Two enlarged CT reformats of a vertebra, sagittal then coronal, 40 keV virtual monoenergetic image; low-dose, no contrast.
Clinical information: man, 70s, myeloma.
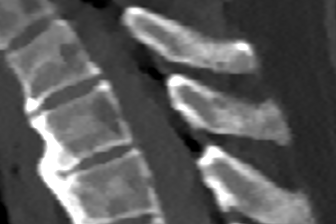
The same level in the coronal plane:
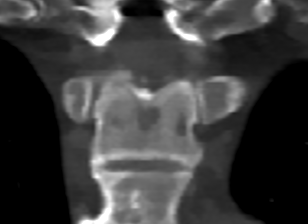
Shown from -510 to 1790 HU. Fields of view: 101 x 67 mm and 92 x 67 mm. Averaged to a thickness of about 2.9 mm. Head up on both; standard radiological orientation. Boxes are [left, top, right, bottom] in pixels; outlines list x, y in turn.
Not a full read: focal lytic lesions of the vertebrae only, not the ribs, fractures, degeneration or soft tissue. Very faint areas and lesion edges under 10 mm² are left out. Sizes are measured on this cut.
Thoracic spine.
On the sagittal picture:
Partly shown osteolytic lesion, at [20, 0, 39, 13].
6 x 5 mm osteolytic lesion, at [60, 44, 76, 61].
12 x 6 mm osteolytic lesion, outline [94, 98, 103, 98, 109, 104, 116, 115, 117, 132, 93, 114].
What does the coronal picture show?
8 x 6 mm osteolytic lesion, outline [140, 106, 154, 106, 159, 111, 159, 118, 148, 131, 138, 128].
6 x 2 mm osteolytic lesion, at [177, 115, 185, 135].
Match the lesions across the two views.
Sagittal [92, 98, 118, 132] matches coronal [138, 106, 159, 131]; AP 8 mm, transverse 6 mm, craniocaudal 10 mm.